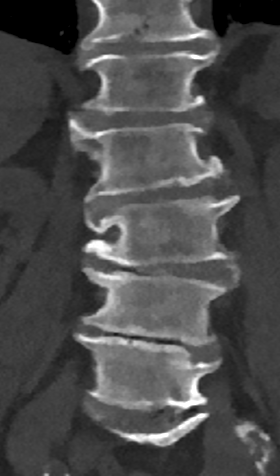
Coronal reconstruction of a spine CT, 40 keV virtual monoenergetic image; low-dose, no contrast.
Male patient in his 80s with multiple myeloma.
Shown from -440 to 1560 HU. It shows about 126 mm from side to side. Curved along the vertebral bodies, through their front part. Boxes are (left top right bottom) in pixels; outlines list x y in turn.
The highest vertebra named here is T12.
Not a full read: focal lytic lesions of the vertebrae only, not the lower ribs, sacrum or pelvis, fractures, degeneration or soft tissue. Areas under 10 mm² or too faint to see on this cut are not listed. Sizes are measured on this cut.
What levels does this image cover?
Levels shown: T12 to L5.
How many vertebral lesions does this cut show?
One focal osteolytic lesion.
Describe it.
8 mm focal osteolytic lesion, at (85 140 100 149).